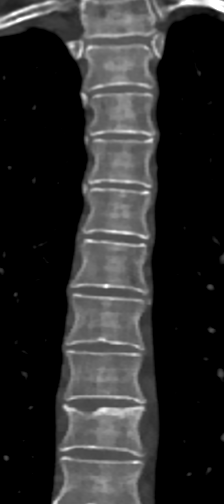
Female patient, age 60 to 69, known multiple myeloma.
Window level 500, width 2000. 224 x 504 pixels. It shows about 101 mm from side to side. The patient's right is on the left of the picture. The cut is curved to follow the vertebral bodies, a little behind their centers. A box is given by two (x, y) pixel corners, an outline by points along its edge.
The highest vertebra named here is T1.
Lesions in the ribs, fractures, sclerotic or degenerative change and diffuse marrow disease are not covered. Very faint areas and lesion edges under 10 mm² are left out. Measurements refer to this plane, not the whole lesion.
Coronal CT reformat of the spine, virtual monoenergetic reconstruction at 40 keV; low-dose, no contrast.
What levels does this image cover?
The image shows T1 to T10.
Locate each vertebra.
T1: (80, 0)-(156, 38)
T2: (84, 44)-(154, 89)
T3: (89, 93)-(154, 134)
T4: (88, 139)-(154, 186)
T5: (84, 188)-(150, 237)
T6: (73, 239)-(146, 292)
T7: (66, 294)-(143, 347)
T8: (64, 352)-(143, 401)
T9: (60, 406)-(143, 454)
T10: (53, 457)-(141, 503)
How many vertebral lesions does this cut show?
Three lytic lesions.
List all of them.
Lytic lesion, 6 mm, at (96, 5)-(106, 17).
Lytic lesion, partly visible, at (127, 0)-(148, 13).
Lytic lesion, 6 mm, at (134, 164)-(143, 176).